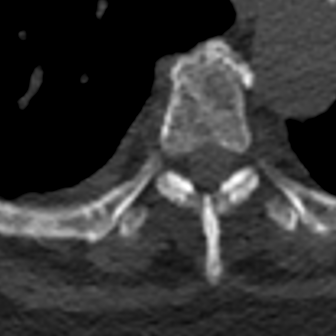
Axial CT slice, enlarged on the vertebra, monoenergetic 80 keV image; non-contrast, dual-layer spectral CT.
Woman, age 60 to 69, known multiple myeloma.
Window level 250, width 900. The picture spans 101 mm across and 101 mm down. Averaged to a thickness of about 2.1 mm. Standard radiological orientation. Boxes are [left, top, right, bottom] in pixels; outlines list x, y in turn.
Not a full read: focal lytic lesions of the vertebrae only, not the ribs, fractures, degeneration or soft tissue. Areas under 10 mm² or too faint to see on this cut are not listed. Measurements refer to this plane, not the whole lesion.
Thoracic spine.
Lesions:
[{"label": "lytic lesion", "size": "12 by 8 mm", "location": "[203, 71, 232, 109]"}]